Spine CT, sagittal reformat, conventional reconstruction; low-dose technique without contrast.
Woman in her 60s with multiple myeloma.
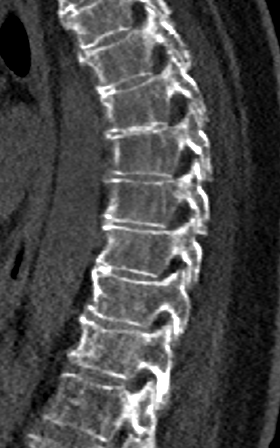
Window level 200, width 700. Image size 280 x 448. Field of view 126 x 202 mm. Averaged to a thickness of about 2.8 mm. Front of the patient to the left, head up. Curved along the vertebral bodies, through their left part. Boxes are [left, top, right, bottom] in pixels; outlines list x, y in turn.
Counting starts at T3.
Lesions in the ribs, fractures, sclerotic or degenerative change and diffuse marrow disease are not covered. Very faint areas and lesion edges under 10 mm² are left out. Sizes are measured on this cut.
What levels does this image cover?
Vertebrae in view: T3 to L1.
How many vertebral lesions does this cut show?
Six osteolytic lesions.
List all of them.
20 by 12 mm osteolytic lesion, outline [105, 1, 109, 2, 107, 6, 116, 12, 116, 16, 107, 9, 105, 16, 102, 18, 104, 31, 96, 34, 89, 41, 88, 35, 82, 25, 82, 14, 93, 15, 93, 11, 101, 5, 101, 2]; about 100 HU inside.
13 by 8 mm osteolytic lesion, at [119, 139, 137, 167]; about 40 HU inside.
12 by 7 mm osteolytic lesion, at [151, 139, 176, 153]; about 50 HU inside.
9 by 7 mm osteolytic lesion, at [151, 242, 165, 260]; about 60 HU inside.
8 by 6 mm osteolytic lesion, at [144, 297, 159, 312].
5 by 4 mm osteolytic lesion, at [148, 349, 156, 359].